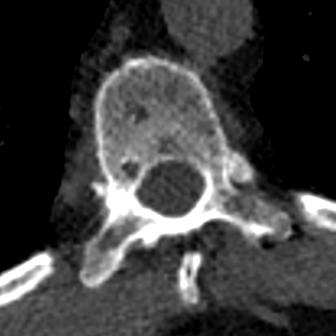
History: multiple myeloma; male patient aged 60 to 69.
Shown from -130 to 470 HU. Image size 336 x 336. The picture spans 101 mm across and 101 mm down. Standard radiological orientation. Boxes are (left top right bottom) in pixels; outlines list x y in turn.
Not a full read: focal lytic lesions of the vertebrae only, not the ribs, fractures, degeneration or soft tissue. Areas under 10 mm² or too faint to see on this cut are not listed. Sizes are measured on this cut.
Axial CT slice, enlarged on the vertebra, 80 keV virtual monoenergetic image; low-dose, no contrast.
Thoracic spine.
Vertebra: (80 56 290 286).
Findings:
6 x 5 mm focal osteolytic lesion, at (122 163 140 178). 5 x 4 mm focal osteolytic lesion, at (132 105 147 122).
Total: two focal osteolytic lesions.